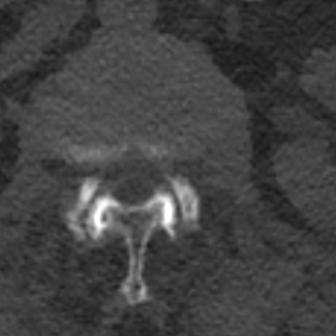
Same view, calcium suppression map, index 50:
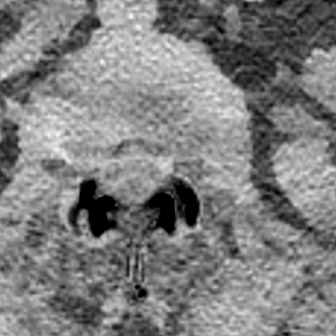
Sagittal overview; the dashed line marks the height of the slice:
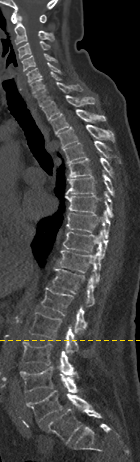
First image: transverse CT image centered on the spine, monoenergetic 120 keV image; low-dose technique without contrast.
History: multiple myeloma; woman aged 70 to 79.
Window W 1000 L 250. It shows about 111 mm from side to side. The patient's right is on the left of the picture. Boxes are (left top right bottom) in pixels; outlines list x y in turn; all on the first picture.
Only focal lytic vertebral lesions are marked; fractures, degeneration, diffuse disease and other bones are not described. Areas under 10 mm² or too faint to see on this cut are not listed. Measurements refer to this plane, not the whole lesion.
The slice cuts parts of L1 and L2.
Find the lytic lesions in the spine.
No focal lytic lesion is marked on this image.